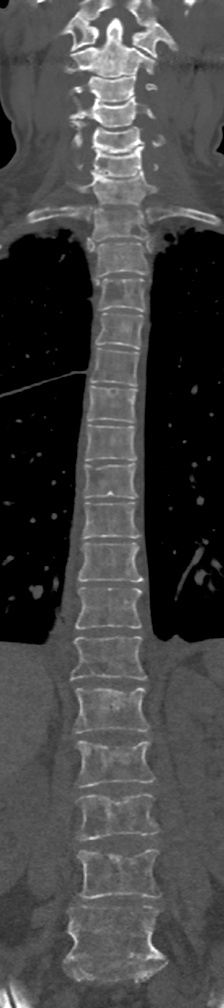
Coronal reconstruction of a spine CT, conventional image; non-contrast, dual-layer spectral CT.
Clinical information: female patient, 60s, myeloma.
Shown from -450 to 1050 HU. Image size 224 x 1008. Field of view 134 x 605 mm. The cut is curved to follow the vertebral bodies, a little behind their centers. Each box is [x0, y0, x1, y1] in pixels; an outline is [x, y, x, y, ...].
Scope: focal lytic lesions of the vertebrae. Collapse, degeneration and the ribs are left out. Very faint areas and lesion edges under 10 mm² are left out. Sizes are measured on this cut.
The image shows C1 to L5.
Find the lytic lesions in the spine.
[{"label": "focal osteolytic lesion", "size": "6 x 5 mm", "location": "[99, 159, 107, 167]"},
{"label": "focal osteolytic lesion", "size": "6 x 5 mm", "location": "[131, 226, 140, 234]"},
{"label": "focal osteolytic lesion", "size": "13 x 11 mm", "location": "[104, 283, 123, 301]"},
{"label": "focal osteolytic lesion", "size": "6 x 3 mm", "location": "[128, 364, 133, 372]"},
{"label": "focal osteolytic lesion", "size": "10 x 8 mm", "location": "[90, 469, 103, 484]"},
{"label": "focal osteolytic lesion", "size": "9 x 6 mm", "location": "[74, 665, 88, 675]"},
{"label": "focal osteolytic lesion", "size": "10 x 5 mm", "location": "[92, 662, 107, 671]"},
{"label": "focal osteolytic lesion", "size": "14 x 12 mm", "location": "in 4 parts (size of the first), [85, 812, 105, 835], [134, 806, 144, 830], [113, 807, 126, 827] and [98, 806, 103, 815]"},
{"label": "focal osteolytic lesion", "size": "18 x 9 mm", "location": "[87, 859, 101, 888]"},
{"label": "focal osteolytic lesion", "size": "6 x 4 mm", "location": "[111, 866, 118, 873]"},
{"label": "focal osteolytic lesion", "size": "16 x 9 mm", "location": "[122, 859, 147, 873]"},
{"label": "focal osteolytic lesion", "size": "6 x 4 mm", "location": "[115, 914, 121, 923]"},
{"label": "focal osteolytic lesion", "size": "6 x 4 mm", "location": "[131, 924, 139, 931]"}]